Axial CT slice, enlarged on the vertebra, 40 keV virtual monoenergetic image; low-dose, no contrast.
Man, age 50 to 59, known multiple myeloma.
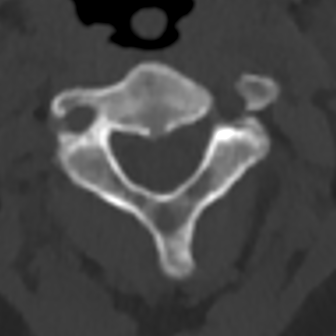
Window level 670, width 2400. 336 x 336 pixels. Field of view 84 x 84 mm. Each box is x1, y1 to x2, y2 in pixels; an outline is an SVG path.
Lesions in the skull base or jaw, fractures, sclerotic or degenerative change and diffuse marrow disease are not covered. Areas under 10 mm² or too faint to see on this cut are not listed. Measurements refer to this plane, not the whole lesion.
The slice passes through C2.
Lesions:
No lytic lesion was outlined on this cut.